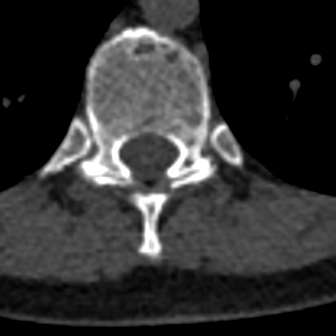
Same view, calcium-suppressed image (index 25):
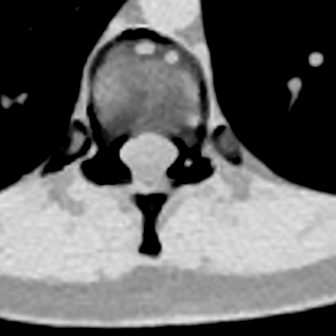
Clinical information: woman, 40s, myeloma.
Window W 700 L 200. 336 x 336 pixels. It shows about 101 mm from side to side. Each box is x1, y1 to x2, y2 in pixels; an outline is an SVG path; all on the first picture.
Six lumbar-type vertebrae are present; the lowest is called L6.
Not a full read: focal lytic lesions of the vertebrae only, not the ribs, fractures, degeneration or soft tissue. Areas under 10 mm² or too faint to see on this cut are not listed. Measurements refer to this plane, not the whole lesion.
Top picture: axial CT of the spine, zoomed in, conventional reconstruction; unenhanced low-dose dual-energy scan.
Region: thoracic spine.
The slice cuts parts of T10 and T11.
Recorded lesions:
6 x 3 mm focal lytic lesion, at x1=136 y1=44 x2=154 y2=53. Focal lytic lesion, 4 x 4 mm, at x1=188 y1=113 x2=200 y2=125.
Summary: two focal lytic lesions.